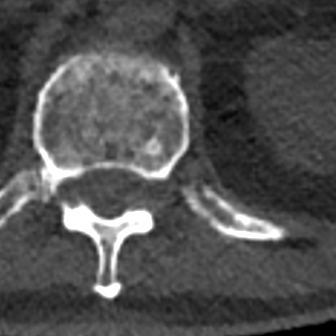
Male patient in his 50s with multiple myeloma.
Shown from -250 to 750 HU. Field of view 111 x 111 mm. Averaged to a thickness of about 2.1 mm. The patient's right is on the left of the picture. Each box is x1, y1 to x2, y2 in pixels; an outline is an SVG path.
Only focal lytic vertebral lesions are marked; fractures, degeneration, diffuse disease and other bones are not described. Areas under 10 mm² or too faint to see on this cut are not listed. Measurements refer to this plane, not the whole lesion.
Transverse CT image centered on the spine, conventional image; low-dose, no contrast.
Region: thoracic spine.
The slice passes through T12.
Recorded lesions:
- 17 x 6 mm focal osteolytic lesion, outline M55 96L60 97L58 123L55 127L58 137L49 147L45 143L42 123L45 114L53 106Z.
- 6 x 4 mm focal osteolytic lesion, at x1=105 y1=142 x2=116 y2=159.
- 6 x 4 mm focal osteolytic lesion, at x1=143 y1=85 x2=159 y2=98.